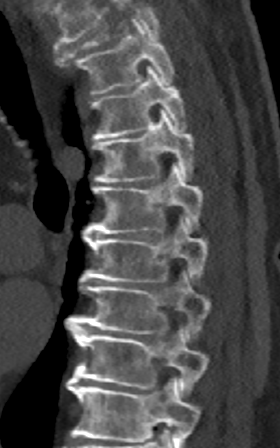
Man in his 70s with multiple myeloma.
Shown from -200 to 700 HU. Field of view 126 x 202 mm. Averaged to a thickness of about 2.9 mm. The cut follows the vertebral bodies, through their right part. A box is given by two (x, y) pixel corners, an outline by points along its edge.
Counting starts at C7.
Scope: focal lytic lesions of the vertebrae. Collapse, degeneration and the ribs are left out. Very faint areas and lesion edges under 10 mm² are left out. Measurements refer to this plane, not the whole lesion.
Sagittal reconstruction of a spine CT, virtual monoenergetic reconstruction at 80 keV; non-contrast, dual-layer spectral CT.
The image shows C7 to T11.
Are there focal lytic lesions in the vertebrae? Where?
1.0 x 0.6 cm focal lytic lesion, at (125, 145)-(138, 165).
In all, one focal lytic lesion on this image.